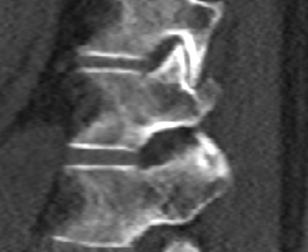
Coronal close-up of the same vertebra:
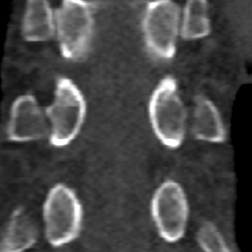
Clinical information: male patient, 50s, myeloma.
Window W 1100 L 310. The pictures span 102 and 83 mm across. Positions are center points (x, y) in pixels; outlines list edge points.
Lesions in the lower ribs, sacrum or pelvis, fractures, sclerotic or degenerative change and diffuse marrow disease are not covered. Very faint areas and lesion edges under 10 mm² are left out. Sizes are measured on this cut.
Sagittal and coronal CT close-ups of one vertebra, conventional image; low-dose, no contrast.
Region: thoracic and lumbar spine.
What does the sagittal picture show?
1.3 x 0.7 cm lytic lesion, outline (153, 89) (163, 89) (167, 92) (177, 91) (190, 98) (179, 99) (169, 109) (161, 110) (159, 97) (154, 94).
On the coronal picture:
0.7 x 0.3 cm lytic lesion, at center (71, 116). Lytic lesion, 0.9 x 0.7 cm, at center (171, 116).
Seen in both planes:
Sagittal center (171, 99) matches coronal center (171, 116); AP 12 mm, transverse 9 mm, craniocaudal 7 mm.